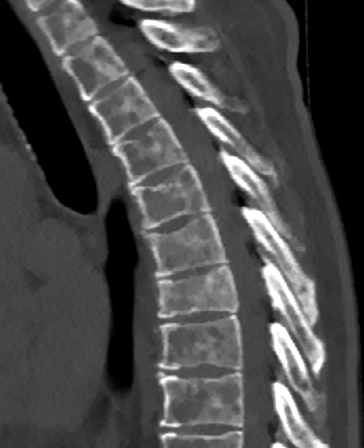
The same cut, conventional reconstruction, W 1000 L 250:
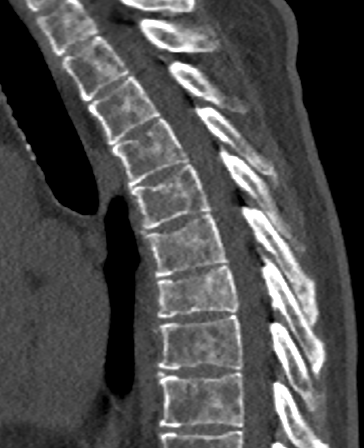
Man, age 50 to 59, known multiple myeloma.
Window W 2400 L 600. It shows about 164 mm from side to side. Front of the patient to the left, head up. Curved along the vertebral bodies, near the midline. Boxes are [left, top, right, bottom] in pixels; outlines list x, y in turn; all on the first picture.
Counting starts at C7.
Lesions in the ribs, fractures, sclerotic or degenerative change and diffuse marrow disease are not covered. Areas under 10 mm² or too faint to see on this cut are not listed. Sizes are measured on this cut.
Top picture: sagittal CT reformat of the spine, virtual monoenergetic reconstruction at 40 keV; unenhanced low-dose dual-energy scan.
Vertebrae in view: C7 to T10.
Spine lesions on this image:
1.3 x 0.6 cm focal lytic lesion, at [48, 18, 63, 44].
1.6 x 0.8 cm focal lytic lesion, in 2 parts (size of the first), [72, 58, 95, 91] and [94, 47, 114, 62].
1.8 x 1.2 cm focal lytic lesion, outline [112, 96, 118, 96, 123, 100, 121, 104, 112, 104, 110, 109, 112, 112, 118, 112, 121, 120, 122, 128, 116, 135, 113, 134, 109, 122, 109, 120, 115, 116, 113, 114, 104, 116, 98, 109, 101, 104, 104, 104].
1.6 x 1.0 cm focal lytic lesion, outline [127, 144, 136, 150, 136, 155, 139, 159, 144, 160, 148, 158, 154, 162, 154, 166, 147, 168, 141, 174, 133, 173, 132, 164, 128, 154, 124, 150, 124, 147].
2.0 x 1.1 cm focal lytic lesion, in 3 parts (size of the first), outline [145, 189, 150, 189, 152, 192, 160, 191, 165, 196, 163, 198, 164, 200, 172, 206, 178, 199, 181, 199, 184, 202, 184, 207, 181, 210, 174, 207, 168, 208, 167, 210, 171, 213, 170, 214, 166, 212, 160, 214, 154, 212, 150, 214, 148, 208, 164, 207, 158, 202, 154, 203, 153, 206, 149, 206, 143, 196], [190, 191, 199, 211] and [181, 173, 192, 182].
0.5 x 0.2 cm focal lytic lesion, at [166, 259, 171, 268].
0.6 x 0.3 cm focal lytic lesion, at [200, 247, 209, 258].
1.7 x 1.1 cm focal lytic lesion, in 2 parts (size of the first), [168, 327, 196, 359] and [208, 327, 223, 339].
1.8 x 1.1 cm focal lytic lesion, in 2 parts (size of the first), [170, 391, 206, 421] and [219, 383, 238, 412].
Partly shown focal lytic lesion, at [168, 440, 206, 447].